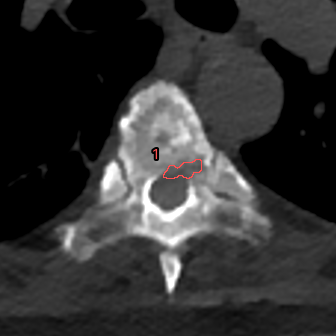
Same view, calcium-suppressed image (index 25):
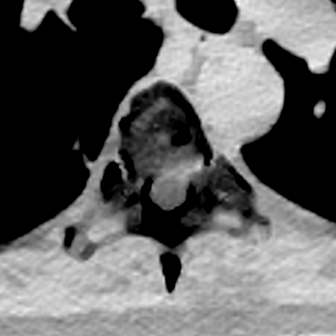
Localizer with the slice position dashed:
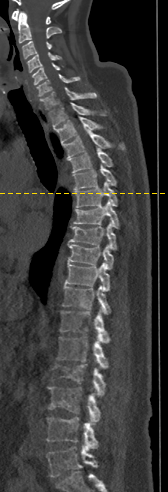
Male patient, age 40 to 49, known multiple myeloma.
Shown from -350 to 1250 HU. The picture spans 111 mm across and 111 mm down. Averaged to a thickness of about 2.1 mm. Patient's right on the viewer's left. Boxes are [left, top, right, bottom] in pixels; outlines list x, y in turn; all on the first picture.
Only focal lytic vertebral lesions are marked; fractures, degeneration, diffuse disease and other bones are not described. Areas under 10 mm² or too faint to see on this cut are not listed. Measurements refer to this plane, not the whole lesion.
First image: axial CT of the spine, zoomed in, monoenergetic 40 keV image; low-dose, no contrast.
Levels in the slice: T5 and T6.
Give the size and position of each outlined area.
1. Lytic lesion, 13 mm, at [164, 160, 200, 177].